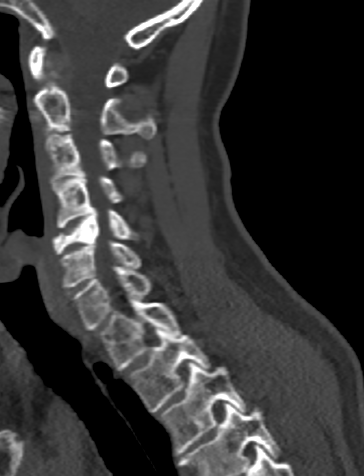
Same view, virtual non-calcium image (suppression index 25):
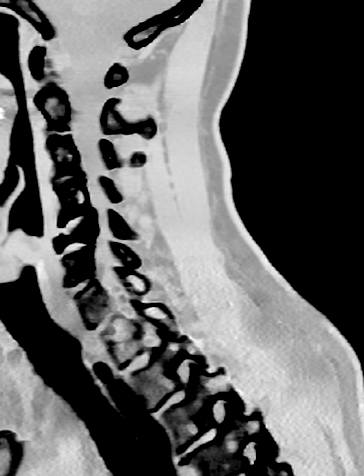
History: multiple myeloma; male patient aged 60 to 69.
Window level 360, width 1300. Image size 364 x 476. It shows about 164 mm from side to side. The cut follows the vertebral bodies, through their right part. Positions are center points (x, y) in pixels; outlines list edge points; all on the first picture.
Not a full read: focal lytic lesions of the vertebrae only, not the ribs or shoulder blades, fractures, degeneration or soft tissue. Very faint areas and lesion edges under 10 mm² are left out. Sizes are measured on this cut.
Top picture: sagittal CT reformat of the spine, standard (polyenergetic) image; low-dose technique without contrast.
The image shows C1 to T5.
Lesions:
Lytic lesion, 4 mm, at center (52, 102).
Lytic lesion, 5 mm, at center (79, 197).
Lytic lesion, 8 mm, at center (164, 381).
Lytic lesion, 6 mm, at center (232, 446).